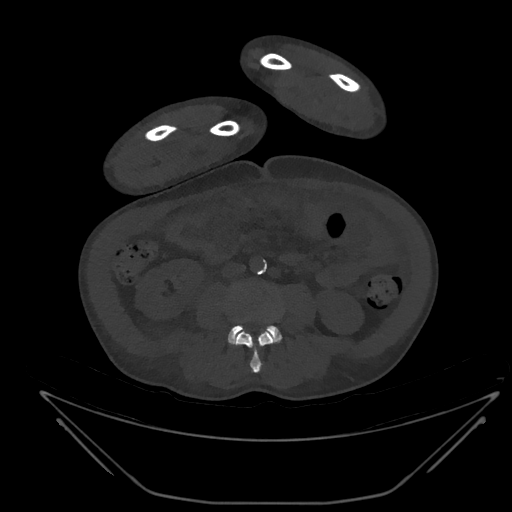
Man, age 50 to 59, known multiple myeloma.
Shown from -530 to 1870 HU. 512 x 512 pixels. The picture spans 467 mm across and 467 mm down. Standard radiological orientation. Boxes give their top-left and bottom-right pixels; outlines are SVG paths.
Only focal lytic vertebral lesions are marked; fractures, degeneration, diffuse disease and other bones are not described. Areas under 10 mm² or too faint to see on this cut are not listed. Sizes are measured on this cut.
Transverse CT image of the body, virtual monoenergetic reconstruction at 40 keV; non-contrast, dual-layer spectral CT.
Lumbar spine.
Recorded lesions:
No lytic lesion is recorded on this cut.